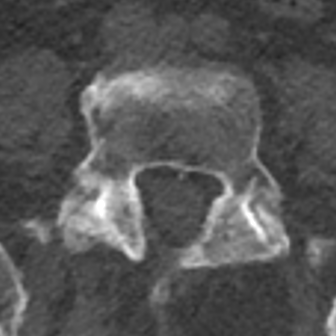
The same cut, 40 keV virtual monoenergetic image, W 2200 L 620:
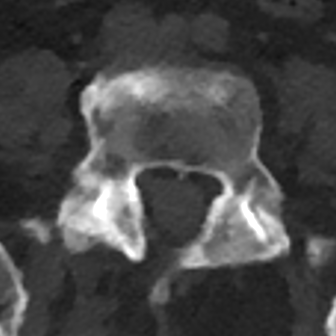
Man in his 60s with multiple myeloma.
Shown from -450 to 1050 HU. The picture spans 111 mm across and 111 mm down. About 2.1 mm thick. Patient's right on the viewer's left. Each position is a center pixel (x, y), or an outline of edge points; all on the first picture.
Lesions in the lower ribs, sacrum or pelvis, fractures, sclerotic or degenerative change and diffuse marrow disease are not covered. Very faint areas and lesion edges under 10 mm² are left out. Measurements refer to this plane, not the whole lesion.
First image: spine CT, axial close-up, conventional image; unenhanced low-dose dual-energy scan.
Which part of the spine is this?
Lumbar spine.
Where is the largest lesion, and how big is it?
No lytic lesion was outlined on this cut.